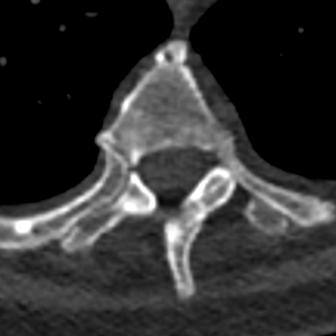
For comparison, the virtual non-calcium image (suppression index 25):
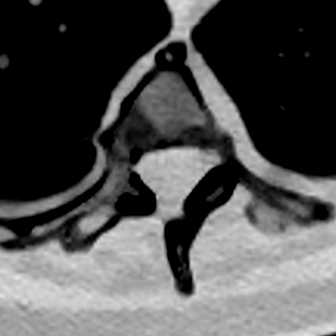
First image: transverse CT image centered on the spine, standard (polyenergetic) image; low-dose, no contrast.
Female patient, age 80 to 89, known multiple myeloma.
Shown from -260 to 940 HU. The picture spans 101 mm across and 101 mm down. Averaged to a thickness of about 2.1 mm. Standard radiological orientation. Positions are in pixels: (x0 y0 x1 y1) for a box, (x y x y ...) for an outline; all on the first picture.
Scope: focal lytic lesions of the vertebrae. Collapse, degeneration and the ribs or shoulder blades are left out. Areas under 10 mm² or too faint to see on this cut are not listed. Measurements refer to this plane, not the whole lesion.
Thoracic spine.
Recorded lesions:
No lytic lesion is recorded on this cut.